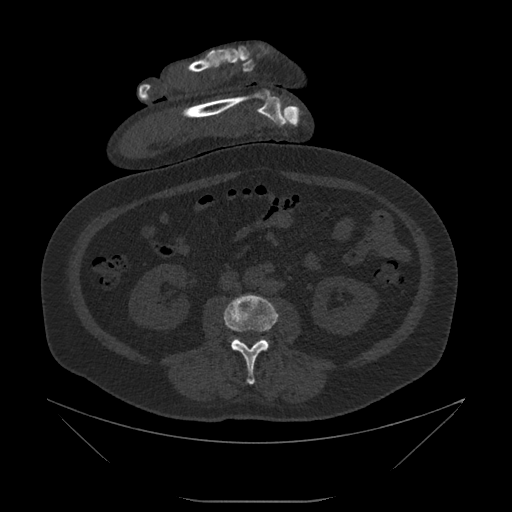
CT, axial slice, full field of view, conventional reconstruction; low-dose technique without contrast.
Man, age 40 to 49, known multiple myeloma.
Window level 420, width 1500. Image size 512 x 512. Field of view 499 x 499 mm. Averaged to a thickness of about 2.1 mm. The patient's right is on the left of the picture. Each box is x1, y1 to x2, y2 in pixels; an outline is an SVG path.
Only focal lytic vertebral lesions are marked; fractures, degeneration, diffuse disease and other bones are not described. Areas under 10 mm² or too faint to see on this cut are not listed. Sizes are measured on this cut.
Lumbar spine.
Level: L3.
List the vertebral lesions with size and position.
No lytic lesion is recorded on this cut.